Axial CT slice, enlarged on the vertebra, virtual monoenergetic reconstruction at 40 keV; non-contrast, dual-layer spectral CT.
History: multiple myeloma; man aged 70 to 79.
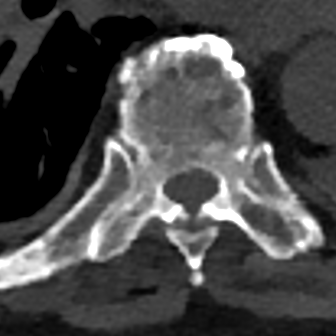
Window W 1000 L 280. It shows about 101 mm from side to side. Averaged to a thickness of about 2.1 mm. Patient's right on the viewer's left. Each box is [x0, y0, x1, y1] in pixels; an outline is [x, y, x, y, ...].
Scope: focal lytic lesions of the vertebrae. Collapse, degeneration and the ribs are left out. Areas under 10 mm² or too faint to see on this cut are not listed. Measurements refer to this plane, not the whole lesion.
Region: thoracic spine.
Levels in the slice: T7 and T8.
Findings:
11 x 7 mm osteolytic lesion, seen as 3 separate areas, of which the first was measured, [186, 57, 220, 79], [218, 83, 237, 108] and outline [206, 103, 211, 106, 212, 122, 226, 139, 212, 136, 202, 114, 202, 107].
Total: one osteolytic lesion.